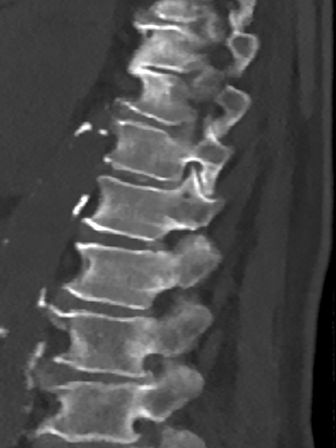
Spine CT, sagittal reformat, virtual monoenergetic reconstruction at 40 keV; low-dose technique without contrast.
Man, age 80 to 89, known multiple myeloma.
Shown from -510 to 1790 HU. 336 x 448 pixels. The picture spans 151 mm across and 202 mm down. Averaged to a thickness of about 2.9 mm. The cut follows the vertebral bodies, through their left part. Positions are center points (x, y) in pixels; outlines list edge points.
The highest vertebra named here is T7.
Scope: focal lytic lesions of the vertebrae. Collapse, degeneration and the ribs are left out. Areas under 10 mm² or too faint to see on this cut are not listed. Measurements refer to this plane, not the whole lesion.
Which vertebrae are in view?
The image shows T7 to L3.
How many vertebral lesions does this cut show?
One osteolytic lesion.
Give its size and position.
- 5 x 3 mm osteolytic lesion, at center (199, 215).